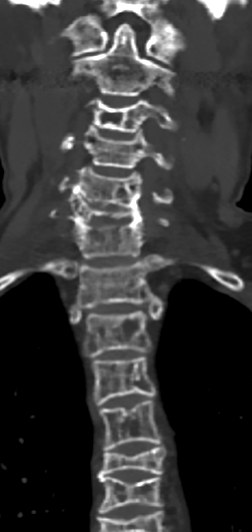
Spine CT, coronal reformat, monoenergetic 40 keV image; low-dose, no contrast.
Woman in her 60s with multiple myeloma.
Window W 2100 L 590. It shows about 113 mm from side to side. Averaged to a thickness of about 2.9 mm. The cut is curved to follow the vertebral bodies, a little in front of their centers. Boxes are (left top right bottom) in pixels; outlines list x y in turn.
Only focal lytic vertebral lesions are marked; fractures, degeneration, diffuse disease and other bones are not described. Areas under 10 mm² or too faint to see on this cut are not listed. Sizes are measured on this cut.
Vertebrae in view: C1 to T7.
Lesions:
- Focal osteolytic lesion, 16 mm, outline (115 57 121 60 126 58 130 64 138 65 141 71 130 75 121 74 115 79 112 79 108 74 108 62 113 61).
- Focal osteolytic lesion, 9 mm, at (101 113 120 122).
- Focal osteolytic lesion, 8 mm, at (125 112 133 127).
- Focal osteolytic lesion, 7 mm, at (117 188 126 202).
- Focal osteolytic lesion, 11 mm, seen as 2 separate areas, of which the first was measured, (101 228 120 250) and (89 229 103 241).
- Focal osteolytic lesion, 7 mm, at (110 288 123 296).
- Focal osteolytic lesion, 12 mm, at (88 327 105 351).
- Focal osteolytic lesion, 13 mm, at (113 320 139 340).
- Focal osteolytic lesion, 12 mm, seen as 2 separate areas, of which the first was measured, (125 376 150 389) and (101 379 108 396).
- Focal osteolytic lesion, 22 mm, outline (145 406 148 407 148 420 150 422 152 435 145 428 141 428 140 434 135 436 130 435 128 431 123 433 120 429 117 432 116 440 110 429 110 422 107 415 114 414 115 420 119 422 123 422 125 417 130 417 132 419 137 419 141 423 143 408).
- Focal osteolytic lesion, 6 mm, seen as 2 separate areas, of which the first was measured, (139 485 152 493) and (114 484 124 491).